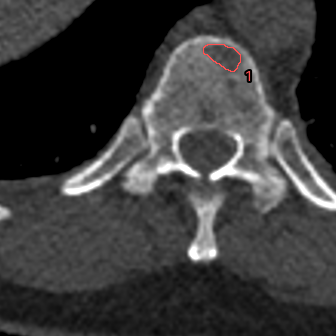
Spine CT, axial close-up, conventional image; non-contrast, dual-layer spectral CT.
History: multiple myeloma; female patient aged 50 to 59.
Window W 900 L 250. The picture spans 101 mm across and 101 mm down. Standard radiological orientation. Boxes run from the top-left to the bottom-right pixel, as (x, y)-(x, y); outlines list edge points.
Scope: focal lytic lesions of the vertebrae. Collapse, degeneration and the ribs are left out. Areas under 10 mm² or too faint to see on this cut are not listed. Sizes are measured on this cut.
Region: thoracic spine.
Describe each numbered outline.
1. 11 by 6 mm osteolytic lesion, at (204, 45)-(239, 70); attenuation near 60 HU.